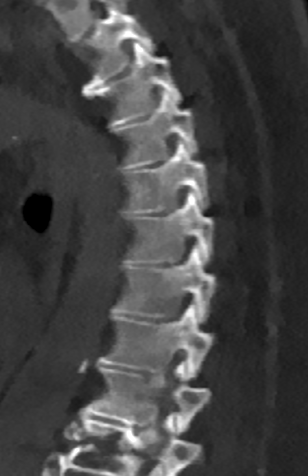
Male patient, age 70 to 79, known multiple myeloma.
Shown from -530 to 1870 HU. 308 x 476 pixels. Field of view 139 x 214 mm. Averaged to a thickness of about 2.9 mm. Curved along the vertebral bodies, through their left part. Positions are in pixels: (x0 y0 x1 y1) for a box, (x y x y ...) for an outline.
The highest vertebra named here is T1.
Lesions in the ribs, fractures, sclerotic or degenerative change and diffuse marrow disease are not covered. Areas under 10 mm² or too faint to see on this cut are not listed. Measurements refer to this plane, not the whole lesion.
Spine CT, sagittal reformat, virtual monoenergetic reconstruction at 40 keV; low-dose technique without contrast.
Vertebrae in view: T1 to T11.
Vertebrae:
T1: (47 0 124 40); T2: (82 6 154 94); T3: (89 42 181 124); T4: (115 92 197 166); T5: (124 142 209 212); T6: (127 193 213 262); T7: (113 245 215 321); T8: (100 304 211 377); T9: (82 363 211 432); T10: (60 414 200 475); T11: (43 454 163 475)
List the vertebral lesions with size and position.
Osteolytic lesion, 24 x 18 mm, seen as 2 separate areas, of which the first was measured, outline (116 432 120 433 119 438 115 442 117 452 111 457 115 470 111 471 104 466 90 467 76 463 79 455 93 452 97 449 92 442 85 441 86 438 97 436 100 440 106 440 108 435) and (65 471 89 475).
In all, one osteolytic lesion on this image.